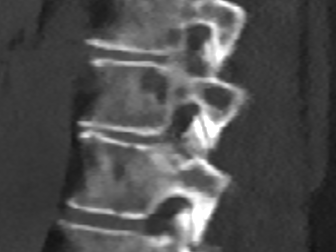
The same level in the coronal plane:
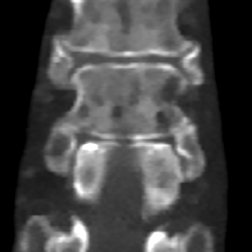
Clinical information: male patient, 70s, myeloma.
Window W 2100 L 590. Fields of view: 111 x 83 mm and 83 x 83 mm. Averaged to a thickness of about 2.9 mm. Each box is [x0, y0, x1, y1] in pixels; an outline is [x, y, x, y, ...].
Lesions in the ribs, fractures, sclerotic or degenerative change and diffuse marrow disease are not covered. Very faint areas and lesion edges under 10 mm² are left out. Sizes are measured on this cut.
Sagittal and coronal CT close-ups of one vertebra, 40 keV virtual monoenergetic image; low-dose, no contrast.
Thoracic spine.
Centered on T9. Also in view: T8, T10 and T11.
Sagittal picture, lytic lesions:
| Finding | Size | Location |
|---|---|---|
| lytic lesion | 0.6 x 0.4 cm | [166, 28, 180, 43] |
| lytic lesion | 1.2 x 0.7 cm | [141, 67, 165, 99] |
| lytic lesion | 0.6 x 0.3 cm | [116, 160, 124, 178] |
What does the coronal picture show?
| Finding | Size | Location |
|---|---|---|
| lytic lesion | partly visible | [118, 0, 129, 30] |
| lytic lesion | 0.4 x 0.3 cm | [79, 105, 88, 116] |
| lytic lesion | 1.1 x 0.7 cm | [154, 77, 176, 105] |
| lytic lesion | 0.6 x 0.3 cm | [157, 111, 169, 127] |
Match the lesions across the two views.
Sagittal [141, 67, 165, 99] matches coronal [154, 77, 176, 105]; AP 8 mm, transverse 7 mm, craniocaudal 11 mm.